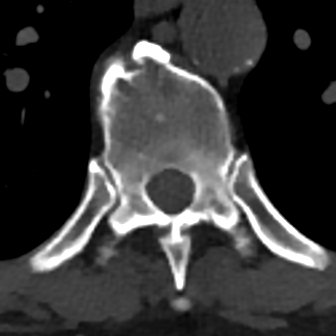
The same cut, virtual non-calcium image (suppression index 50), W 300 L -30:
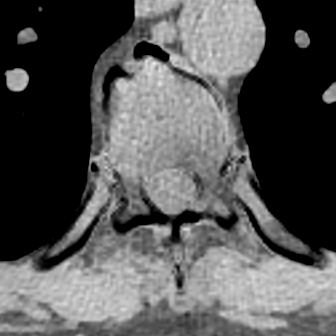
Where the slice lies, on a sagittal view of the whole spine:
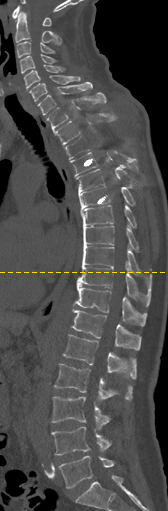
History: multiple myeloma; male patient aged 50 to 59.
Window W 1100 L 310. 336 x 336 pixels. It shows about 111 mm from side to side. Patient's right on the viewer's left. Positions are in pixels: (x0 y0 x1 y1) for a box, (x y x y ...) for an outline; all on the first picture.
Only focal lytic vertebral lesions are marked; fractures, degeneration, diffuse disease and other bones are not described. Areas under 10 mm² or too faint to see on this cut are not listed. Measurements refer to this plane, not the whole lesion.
Top picture: axial CT slice, enlarged on the vertebra, virtual monoenergetic reconstruction at 40 keV; unenhanced low-dose dual-energy scan.
Levels in the slice: T9 and T10.
Vertebra: (99 43 238 232).
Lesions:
Focal osteolytic lesion, 5 x 5 mm, at (161 78 176 92).